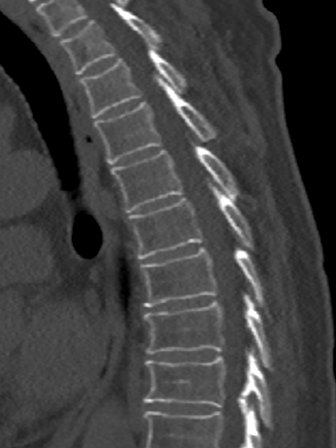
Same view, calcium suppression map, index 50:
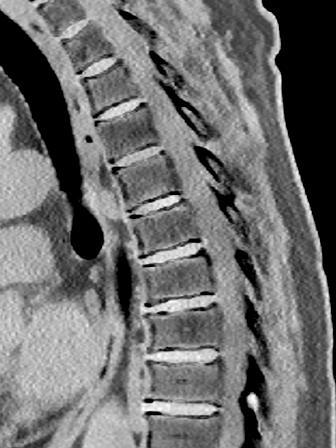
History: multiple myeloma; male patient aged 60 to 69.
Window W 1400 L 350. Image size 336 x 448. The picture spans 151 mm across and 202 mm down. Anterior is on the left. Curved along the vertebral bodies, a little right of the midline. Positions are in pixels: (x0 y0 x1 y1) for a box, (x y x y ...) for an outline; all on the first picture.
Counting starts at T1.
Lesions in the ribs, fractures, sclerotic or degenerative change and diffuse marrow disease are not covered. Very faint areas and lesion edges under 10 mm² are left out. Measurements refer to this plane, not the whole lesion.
First image: sagittal CT reformat of the spine, conventional image; non-contrast, dual-layer spectral CT.
Levels shown: T1 to T10.
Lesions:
| Finding | Size | Location |
|---|---|---|
| osteolytic lesion | 8 mm | (76 44 87 61) |
| osteolytic lesion | partly shown | (151 419 169 447) |